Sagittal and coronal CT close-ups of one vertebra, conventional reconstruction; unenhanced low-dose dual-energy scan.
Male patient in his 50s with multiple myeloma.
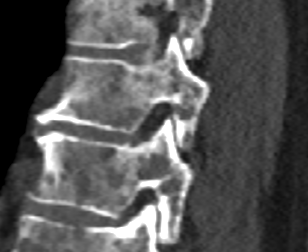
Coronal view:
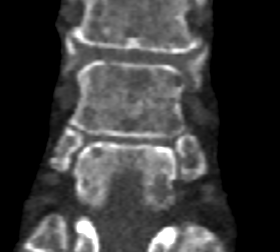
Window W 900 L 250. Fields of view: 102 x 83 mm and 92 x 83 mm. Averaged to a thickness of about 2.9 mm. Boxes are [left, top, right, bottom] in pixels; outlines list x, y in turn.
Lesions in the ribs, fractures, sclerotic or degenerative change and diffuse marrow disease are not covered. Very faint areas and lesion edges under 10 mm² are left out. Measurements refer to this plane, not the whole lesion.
The pictures show the thoracic spine.
The pictures are centered on T9. Also in view: T8, T10 and T11.
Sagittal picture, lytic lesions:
| Label | Size on this cut | Position |
|---|---|---|
| focal lytic lesion | 11 x 6 mm | outline [128, 107, 138, 110, 137, 117, 130, 126, 109, 124, 112, 120, 124, 118, 128, 113] |
| focal lytic lesion | 14 x 6 mm, attenuation near 70 HU | outline [68, 160, 77, 162, 78, 168, 84, 171, 90, 181, 90, 192, 85, 199, 76, 193, 76, 174, 65, 170, 64, 163] |
| focal lytic lesion | 6 x 5 mm | [99, 147, 113, 163] |
| focal lytic lesion | 6 x 5 mm | [108, 171, 122, 187] |
| focal lytic lesion | 7 x 3 mm | [38, 233, 59, 243] |
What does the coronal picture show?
| Label | Size on this cut | Position |
|---|---|---|
| focal lytic lesion | 12 x 4 mm | seen as 2 separate areas, of which the first was measured, [90, 4, 103, 39] and [125, 27, 136, 37] |
| focal lytic lesion | 6 x 3 mm | [84, 107, 94, 126] |
| focal lytic lesion | 10 x 6 mm, attenuation near 70 HU | seen as 2 separate areas, of which the first was measured, [126, 70, 153, 89] and [172, 76, 183, 86] |
| focal lytic lesion | 7 x 6 mm | [152, 178, 171, 198] |
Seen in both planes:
Sagittal [109, 107, 138, 126] matches coronal [84, 107, 94, 126]; AP 10 mm, transverse 3 mm, craniocaudal 6 mm.